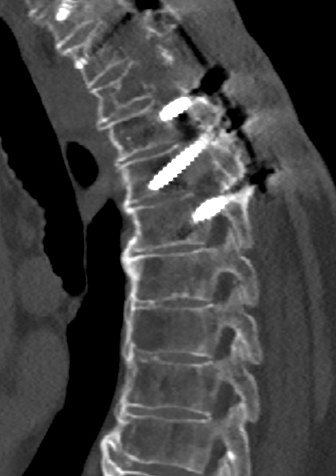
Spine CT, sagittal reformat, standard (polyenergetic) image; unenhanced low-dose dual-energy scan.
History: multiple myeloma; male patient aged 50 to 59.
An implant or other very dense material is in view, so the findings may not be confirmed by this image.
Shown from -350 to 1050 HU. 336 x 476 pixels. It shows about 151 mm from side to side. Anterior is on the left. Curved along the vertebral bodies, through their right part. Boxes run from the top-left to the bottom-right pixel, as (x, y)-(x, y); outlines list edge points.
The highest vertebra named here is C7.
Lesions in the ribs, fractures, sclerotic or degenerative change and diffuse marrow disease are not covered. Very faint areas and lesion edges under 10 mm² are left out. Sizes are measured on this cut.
The image shows C7 to T11.
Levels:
C7: (24, 0)-(45, 14); T1: (38, 0)-(93, 47); T2: (62, 9)-(178, 86); T3: (92, 47)-(170, 123); T4: (102, 93)-(223, 161); T5: (118, 128)-(245, 205); T6: (124, 191)-(251, 254); T7: (124, 230)-(258, 305); T8: (125, 289)-(262, 362); T9: (122, 342)-(260, 421); T10: (105, 401)-(249, 475); T11: (100, 440)-(230, 475)
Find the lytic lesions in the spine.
Osteolytic lesion, 8 by 4 mm, at (61, 21)-(73, 37).
Osteolytic lesion, 14 by 10 mm, at (122, 69)-(143, 98).
Osteolytic lesion, 16 by 9 mm, at (139, 258)-(162, 291).
Osteolytic lesion, 20 by 8 mm, outline (196, 265) (202, 267) (209, 265) (206, 269) (209, 276) (195, 279) (195, 277) (190, 274) (187, 279) (180, 283) (181, 286) (171, 286) (176, 279) (181, 277) (177, 271) (181, 272) (184, 268) (190, 274).
Osteolytic lesion, 18 by 15 mm, at (135, 311)-(169, 349).
Osteolytic lesion, 5 by 3 mm, at (207, 325)-(216, 331).
Osteolytic lesion, 13 by 9 mm, seen as 2 separate areas, of which the first was measured, (133, 365)-(155, 394) and (160, 377)-(173, 401).
Osteolytic lesion, 11 by 6 mm, at (131, 423)-(149, 446).
Osteolytic lesion, 16 by 10 mm, outline (173, 424) (182, 426) (182, 432) (190, 433) (191, 438) (186, 443) (186, 446) (180, 445) (171, 458) (168, 458) (166, 452) (170, 444).